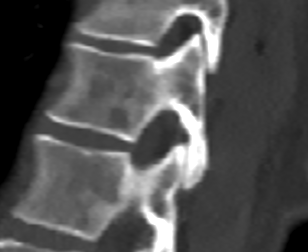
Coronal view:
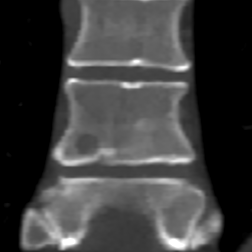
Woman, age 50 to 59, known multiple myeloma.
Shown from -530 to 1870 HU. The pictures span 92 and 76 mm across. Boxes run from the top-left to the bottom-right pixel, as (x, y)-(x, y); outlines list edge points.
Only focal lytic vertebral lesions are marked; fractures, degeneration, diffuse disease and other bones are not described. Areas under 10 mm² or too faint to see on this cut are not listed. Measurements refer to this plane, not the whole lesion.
Sagittal and coronal CT close-ups of one vertebra, virtual monoenergetic reconstruction at 40 keV; low-dose technique without contrast.
Thoracic and lumbar spine.
Centered on T11. Also in view: T10, T12 and L1.
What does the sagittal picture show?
0.6 x 0.5 cm lytic lesion, at (88, 80)-(104, 98).
0.7 x 0.5 cm lytic lesion, at (109, 108)-(126, 127).
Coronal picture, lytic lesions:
- 0.7 x 0.6 cm lytic lesion, at (75, 134)-(96, 153).
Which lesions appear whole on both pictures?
Sagittal (109, 108)-(126, 127) matches coronal (75, 134)-(96, 153); AP 5 mm, transverse 6 mm, craniocaudal 6 mm.